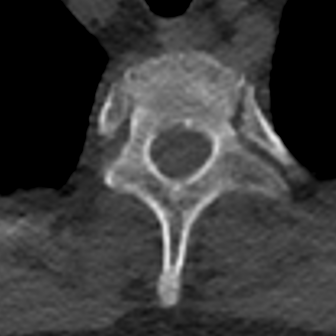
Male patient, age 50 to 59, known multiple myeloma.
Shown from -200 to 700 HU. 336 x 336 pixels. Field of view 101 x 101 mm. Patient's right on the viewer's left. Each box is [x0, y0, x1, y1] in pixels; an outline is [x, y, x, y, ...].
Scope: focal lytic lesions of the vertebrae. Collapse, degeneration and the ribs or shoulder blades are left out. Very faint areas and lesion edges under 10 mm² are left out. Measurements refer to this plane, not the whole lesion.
Axial CT of the spine, zoomed in, virtual monoenergetic reconstruction at 80 keV; unenhanced low-dose dual-energy scan.
Thoracic spine.
The slice cuts parts of T1 and T2.
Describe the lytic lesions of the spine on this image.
No lytic lesion is recorded on this cut.